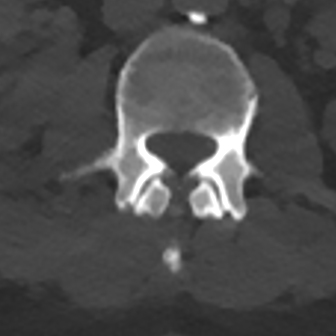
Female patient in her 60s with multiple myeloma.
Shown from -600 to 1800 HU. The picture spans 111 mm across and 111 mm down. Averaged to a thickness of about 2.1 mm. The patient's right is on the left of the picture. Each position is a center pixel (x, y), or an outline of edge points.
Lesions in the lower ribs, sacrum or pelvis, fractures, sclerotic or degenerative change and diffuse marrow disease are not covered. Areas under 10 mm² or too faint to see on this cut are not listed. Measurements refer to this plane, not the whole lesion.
Axial CT of the spine, zoomed in, 40 keV virtual monoenergetic image; low-dose, no contrast.
Lumbar spine.
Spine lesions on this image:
No lytic lesion is recorded on this cut.